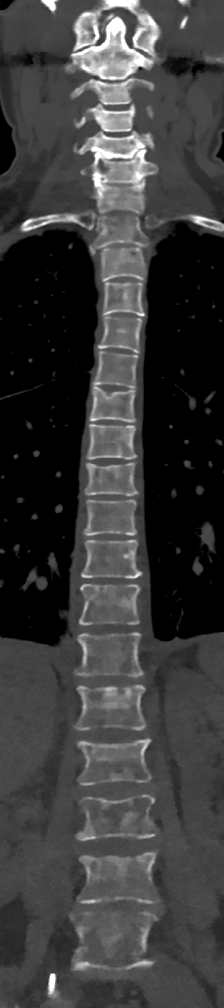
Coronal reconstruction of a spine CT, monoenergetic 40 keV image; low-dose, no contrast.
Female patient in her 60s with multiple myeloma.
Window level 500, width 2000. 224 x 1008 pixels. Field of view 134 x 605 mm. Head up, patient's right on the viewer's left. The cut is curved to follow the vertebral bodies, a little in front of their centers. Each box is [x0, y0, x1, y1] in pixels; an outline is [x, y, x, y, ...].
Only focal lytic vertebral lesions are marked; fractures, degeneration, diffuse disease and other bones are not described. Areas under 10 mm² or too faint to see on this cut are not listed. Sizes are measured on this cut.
Vertebrae in view: C1 to L5.
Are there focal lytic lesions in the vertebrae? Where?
Osteolytic lesion, 0.8 x 0.5 cm, at [97, 160, 108, 172]. Osteolytic lesion, 0.5 x 0.4 cm, at [109, 296, 115, 303]. 0.8 x 0.6 cm osteolytic lesion, at [120, 660, 130, 672]. 0.8 x 0.6 cm osteolytic lesion, at [89, 692, 101, 701]. Osteolytic lesion, 0.7 x 0.6 cm, at [113, 762, 123, 772]. 1.1 x 0.6 cm osteolytic lesion, at [131, 763, 144, 778]. 2.9 x 1.4 cm osteolytic lesion, seen as 2 separate areas, of which the first was measured, outline [137, 798, 147, 798, 150, 801, 150, 804, 145, 809, 145, 814, 141, 819, 138, 819, 139, 814, 133, 810, 118, 812, 117, 816, 120, 818, 120, 821, 118, 822, 119, 827, 117, 828, 107, 816, 104, 816, 103, 811, 110, 806, 121, 803, 127, 803, 128, 806, 132, 806, 133, 800] and [89, 801, 99, 820]. Osteolytic lesion, 0.5 x 0.3 cm, at [91, 862, 96, 869].
Total: eight osteolytic lesions. The largest measures 2.9 x 1.4 cm.